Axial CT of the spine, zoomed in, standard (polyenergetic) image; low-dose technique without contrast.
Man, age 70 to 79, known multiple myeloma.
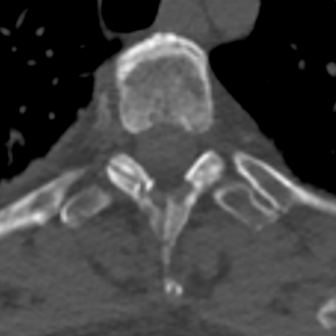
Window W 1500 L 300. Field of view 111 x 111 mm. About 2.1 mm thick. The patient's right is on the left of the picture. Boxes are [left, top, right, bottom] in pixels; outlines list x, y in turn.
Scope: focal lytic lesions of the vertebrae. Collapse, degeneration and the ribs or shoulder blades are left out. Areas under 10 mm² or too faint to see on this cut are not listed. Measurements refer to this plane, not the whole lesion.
Region: thoracic spine.
Lesions:
[{"label": "focal osteolytic lesion", "size": "8 x 4 mm", "location": "[185, 77, 202, 97]"}]